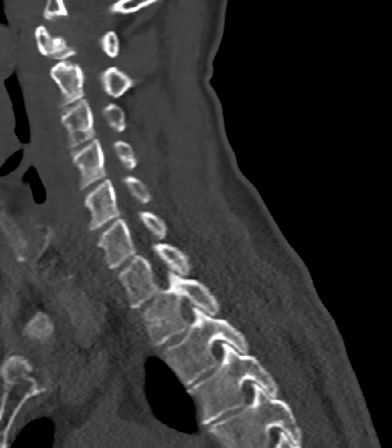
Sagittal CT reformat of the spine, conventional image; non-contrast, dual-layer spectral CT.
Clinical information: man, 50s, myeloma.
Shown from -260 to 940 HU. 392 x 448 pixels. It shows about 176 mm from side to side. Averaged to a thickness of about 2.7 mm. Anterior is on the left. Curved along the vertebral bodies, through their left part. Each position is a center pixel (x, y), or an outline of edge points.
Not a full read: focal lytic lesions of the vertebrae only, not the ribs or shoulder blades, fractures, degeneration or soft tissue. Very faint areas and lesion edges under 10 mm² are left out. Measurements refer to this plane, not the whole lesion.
The image shows C1 to T5.
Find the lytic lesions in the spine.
0.4 x 0.3 cm focal lytic lesion, at center (96, 202). Focal lytic lesion, 0.6 x 0.3 cm, at center (118, 234). 0.5 x 0.3 cm focal lytic lesion, at center (233, 371).
In all, three focal lytic lesions on this image.